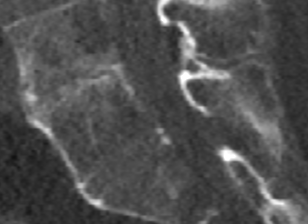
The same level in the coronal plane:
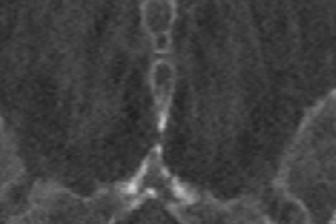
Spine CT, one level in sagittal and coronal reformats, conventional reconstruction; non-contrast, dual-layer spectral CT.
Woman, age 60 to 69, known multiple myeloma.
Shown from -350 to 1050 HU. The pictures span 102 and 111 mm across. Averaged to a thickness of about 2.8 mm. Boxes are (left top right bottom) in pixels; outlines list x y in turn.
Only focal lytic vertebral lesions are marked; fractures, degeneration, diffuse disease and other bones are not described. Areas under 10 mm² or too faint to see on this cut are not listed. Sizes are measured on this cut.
The pictures show the lumbar spine.
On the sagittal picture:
Osteolytic lesion, partly shown, at (64 0 113 53). Osteolytic lesion, 0.8 x 0.6 cm, at (242 5 260 28). Osteolytic lesion, 1.2 x 0.7 cm, at (118 106 150 134). 0.7 x 0.5 cm osteolytic lesion, at (247 65 263 83).
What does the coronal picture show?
0.9 x 0.6 cm osteolytic lesion, at (149 3 168 30). Osteolytic lesion, 0.6 x 0.5 cm, at (155 65 171 83).
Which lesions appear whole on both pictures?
Sagittal (242 5 260 28) matches coronal (149 3 168 30); AP 6 mm, transverse 6 mm, craniocaudal 9 mm.
Sagittal (247 65 263 83) matches coronal (155 65 171 83); AP 5 mm, transverse 5 mm, craniocaudal 6 mm.